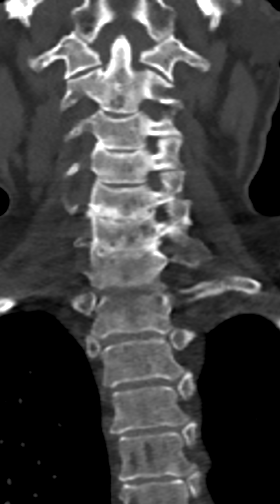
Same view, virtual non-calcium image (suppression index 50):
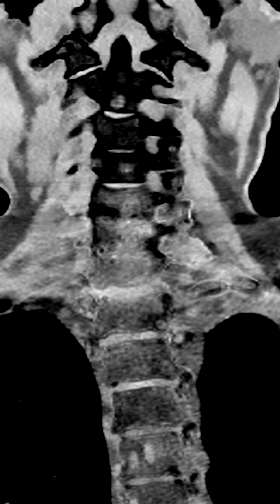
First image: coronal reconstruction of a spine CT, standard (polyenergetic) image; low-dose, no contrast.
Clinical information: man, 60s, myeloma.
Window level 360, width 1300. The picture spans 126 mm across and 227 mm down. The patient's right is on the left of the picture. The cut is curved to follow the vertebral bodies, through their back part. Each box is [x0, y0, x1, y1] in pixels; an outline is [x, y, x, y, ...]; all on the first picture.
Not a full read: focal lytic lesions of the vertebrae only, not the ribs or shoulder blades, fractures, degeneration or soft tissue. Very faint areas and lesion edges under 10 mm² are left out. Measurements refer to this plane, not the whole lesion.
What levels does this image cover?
The image shows C1 to T5.
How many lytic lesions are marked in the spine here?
Three focal lytic lesions.
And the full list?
Focal lytic lesion, 7 x 5 mm, at [110, 95, 125, 107].
Focal lytic lesion, 8 x 4 mm, at [130, 452, 138, 469].
Focal lytic lesion, 9 x 4 mm, at [143, 444, 153, 462].